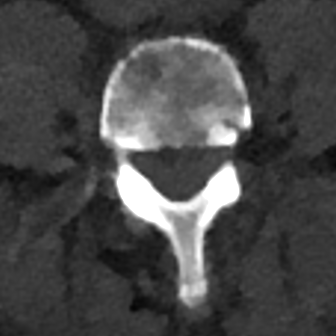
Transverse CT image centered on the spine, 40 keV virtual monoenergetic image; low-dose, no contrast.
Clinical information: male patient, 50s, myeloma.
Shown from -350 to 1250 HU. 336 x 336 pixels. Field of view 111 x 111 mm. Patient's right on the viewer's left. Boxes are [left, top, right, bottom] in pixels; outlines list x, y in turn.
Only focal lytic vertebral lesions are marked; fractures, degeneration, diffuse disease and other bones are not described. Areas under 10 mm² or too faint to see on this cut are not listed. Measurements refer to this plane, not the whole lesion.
The slice lies in the lumbar spine.
Vertebra: [82, 36, 250, 304].
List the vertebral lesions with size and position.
12 x 8 mm osteolytic lesion, at [127, 54, 163, 79].
In all, one osteolytic lesion on this image.